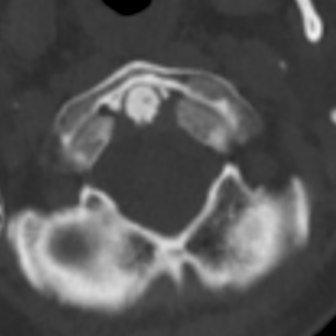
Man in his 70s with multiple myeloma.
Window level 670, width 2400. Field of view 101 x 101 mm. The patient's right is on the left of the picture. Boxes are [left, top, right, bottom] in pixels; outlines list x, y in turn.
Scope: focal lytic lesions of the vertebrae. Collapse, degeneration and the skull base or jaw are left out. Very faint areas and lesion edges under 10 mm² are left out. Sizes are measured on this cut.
Spine CT, axial close-up, conventional reconstruction; low-dose, no contrast.
The slice cuts parts of C1 and C2.
The vertebra's cross-section is at [53, 61, 261, 158].
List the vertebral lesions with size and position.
No lytic lesion is recorded on this cut.